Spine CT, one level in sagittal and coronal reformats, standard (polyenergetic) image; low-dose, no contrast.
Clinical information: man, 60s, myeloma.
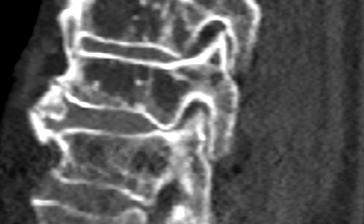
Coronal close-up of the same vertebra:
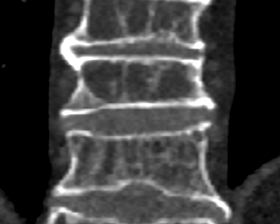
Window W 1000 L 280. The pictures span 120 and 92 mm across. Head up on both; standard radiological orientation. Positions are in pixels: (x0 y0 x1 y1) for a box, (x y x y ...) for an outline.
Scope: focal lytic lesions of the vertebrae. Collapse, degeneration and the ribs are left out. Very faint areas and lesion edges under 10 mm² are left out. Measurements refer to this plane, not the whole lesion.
Thoracic spine.
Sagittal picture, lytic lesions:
- Focal osteolytic lesion, partly visible, seen as 2 separate areas, (91 0 159 38) and (173 18 186 48).
- Focal osteolytic lesion, 21 by 13 mm, seen as 2 separate areas, of which the first was measured, (87 59 148 103) and (152 69 188 112).
- Focal osteolytic lesion, 14 by 9 mm, seen as 2 separate areas, of which the first was measured, (72 135 106 166) and (131 151 165 172).
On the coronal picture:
- Focal osteolytic lesion, partly visible, seen as 2 separate areas, (89 0 148 39) and (152 1 189 36).
- Focal osteolytic lesion, 36 by 13 mm, outline (101 62 116 63 124 73 133 63 156 66 145 77 145 83 152 90 157 87 165 70 181 64 191 90 185 95 165 100 133 99 129 93 123 92 114 101 107 102 97 97 84 80 84 66).
- Focal osteolytic lesion, 15 by 6 mm, seen as 5 separate areas, of which the first was measured, outline (76 136 81 140 88 138 94 142 93 151 88 158 88 167 85 173 80 175 79 182 75 181 75 172 80 162 78 153 81 146 75 141), outline (108 142 115 143 112 171 105 182 96 182 98 171 104 162 104 149), (178 142 198 159), (162 166 184 180) and (152 142 165 152).